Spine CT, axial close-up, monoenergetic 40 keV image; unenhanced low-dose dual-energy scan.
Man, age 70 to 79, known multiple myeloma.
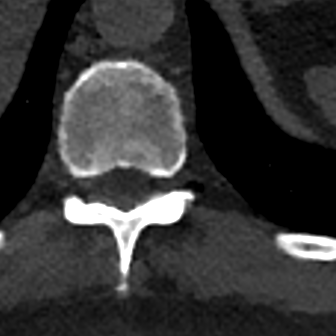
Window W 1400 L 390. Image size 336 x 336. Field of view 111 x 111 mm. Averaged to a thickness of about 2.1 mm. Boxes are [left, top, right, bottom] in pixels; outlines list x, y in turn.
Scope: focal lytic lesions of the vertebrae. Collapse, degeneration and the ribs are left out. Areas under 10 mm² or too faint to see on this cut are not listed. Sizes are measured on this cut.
Thoracic spine.
The vertebra's cross-section is at [58, 62, 184, 273].
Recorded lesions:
No focal lytic lesion is marked on this image.